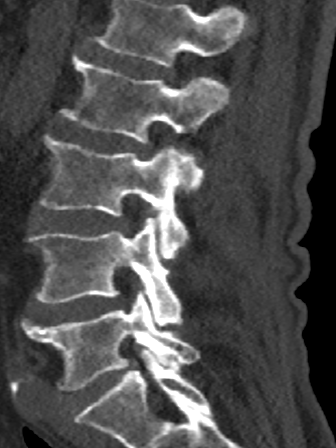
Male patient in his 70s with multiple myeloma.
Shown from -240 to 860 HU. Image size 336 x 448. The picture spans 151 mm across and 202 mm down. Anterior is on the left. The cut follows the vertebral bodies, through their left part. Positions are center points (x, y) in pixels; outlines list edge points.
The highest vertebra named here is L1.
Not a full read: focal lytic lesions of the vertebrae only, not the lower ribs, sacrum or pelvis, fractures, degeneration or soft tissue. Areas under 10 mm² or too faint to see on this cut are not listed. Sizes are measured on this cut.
Sagittal CT reformat of the spine, conventional reconstruction; non-contrast, dual-layer spectral CT.
Vertebrae in view: L1 to L5.
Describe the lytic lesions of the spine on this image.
7 x 5 mm osteolytic lesion, at center (151, 16).
8 x 6 mm osteolytic lesion, at center (87, 113).